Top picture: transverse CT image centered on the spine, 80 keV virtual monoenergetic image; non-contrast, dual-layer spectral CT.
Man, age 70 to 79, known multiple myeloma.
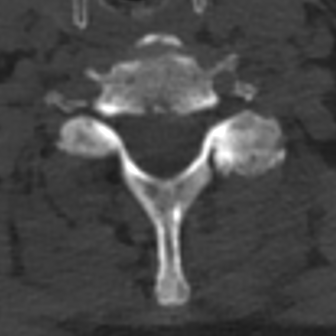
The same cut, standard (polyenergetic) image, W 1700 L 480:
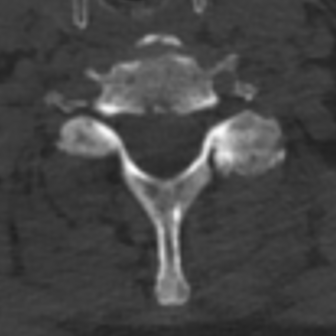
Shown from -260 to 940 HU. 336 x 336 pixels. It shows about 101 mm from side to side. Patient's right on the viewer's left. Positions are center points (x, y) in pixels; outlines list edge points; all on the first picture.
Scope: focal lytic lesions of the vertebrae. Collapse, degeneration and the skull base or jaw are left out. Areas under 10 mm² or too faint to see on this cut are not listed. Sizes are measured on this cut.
Cervical spine.
Recorded lesions:
No focal lytic lesion is marked on this image.